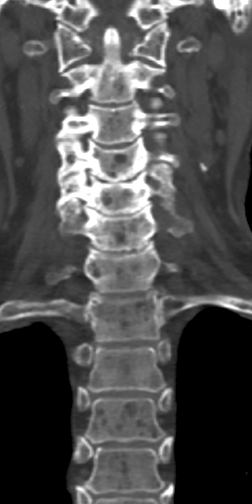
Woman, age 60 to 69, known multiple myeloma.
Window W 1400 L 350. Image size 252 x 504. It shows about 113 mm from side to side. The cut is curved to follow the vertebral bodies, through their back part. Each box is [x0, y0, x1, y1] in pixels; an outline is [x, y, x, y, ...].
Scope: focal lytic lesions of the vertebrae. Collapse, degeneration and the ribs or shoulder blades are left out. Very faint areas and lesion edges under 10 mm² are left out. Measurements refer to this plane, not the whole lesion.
Spine CT, coronal reformat, conventional reconstruction; non-contrast, dual-layer spectral CT.
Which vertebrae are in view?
The image shows C1 to T5.
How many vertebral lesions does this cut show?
Three osteolytic lesions.
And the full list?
Osteolytic lesion, 6 x 5 mm, at [114, 154, 126, 165].
Osteolytic lesion, 5 x 5 mm, at [115, 233, 125, 243].
Osteolytic lesion, 6 x 6 mm, at [124, 402, 136, 415].